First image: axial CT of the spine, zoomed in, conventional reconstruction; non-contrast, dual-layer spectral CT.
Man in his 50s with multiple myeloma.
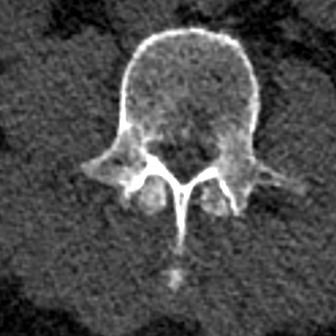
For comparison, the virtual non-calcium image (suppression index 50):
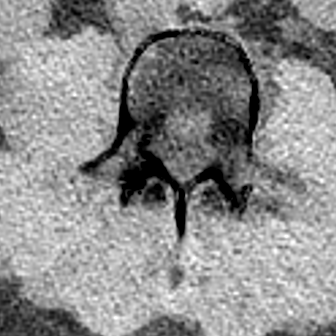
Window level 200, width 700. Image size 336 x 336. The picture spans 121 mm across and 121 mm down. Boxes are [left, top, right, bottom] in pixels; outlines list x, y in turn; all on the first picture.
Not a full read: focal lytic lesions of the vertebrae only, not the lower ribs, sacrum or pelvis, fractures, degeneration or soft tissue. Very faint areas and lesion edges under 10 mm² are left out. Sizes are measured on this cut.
Region: lumbar spine.
Levels in the slice: L3 and L4.
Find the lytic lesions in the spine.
[{"label": "focal osteolytic lesion", "size": "9 by 7 mm", "location": "[193, 109, 211, 131]"}]